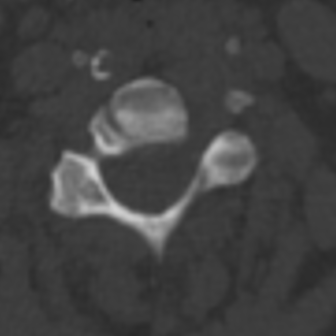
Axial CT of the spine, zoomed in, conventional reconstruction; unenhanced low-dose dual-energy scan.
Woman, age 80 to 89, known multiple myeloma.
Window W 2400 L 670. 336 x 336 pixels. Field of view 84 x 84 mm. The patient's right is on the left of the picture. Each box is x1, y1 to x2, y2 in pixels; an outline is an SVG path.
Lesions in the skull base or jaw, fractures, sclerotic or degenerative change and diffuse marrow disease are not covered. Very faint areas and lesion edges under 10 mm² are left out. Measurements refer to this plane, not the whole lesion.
Cervical spine.
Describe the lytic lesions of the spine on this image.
No lytic lesion was outlined on this cut.